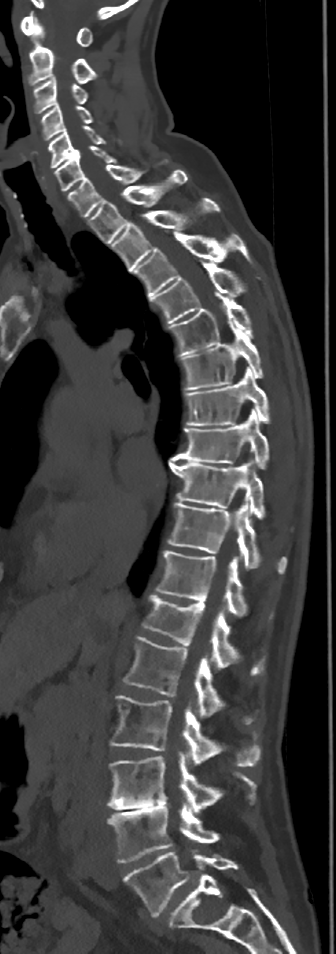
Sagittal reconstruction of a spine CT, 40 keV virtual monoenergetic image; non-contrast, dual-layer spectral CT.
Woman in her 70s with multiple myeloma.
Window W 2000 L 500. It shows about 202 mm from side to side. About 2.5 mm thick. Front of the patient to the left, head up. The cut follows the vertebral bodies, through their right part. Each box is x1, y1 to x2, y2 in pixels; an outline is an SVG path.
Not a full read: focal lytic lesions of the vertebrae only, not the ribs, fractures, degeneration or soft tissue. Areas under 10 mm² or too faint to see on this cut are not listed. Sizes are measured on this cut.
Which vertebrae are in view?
Vertebrae in view: C1 to L5.
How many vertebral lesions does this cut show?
14 osteolytic lesions.
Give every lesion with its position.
- 9 mm osteolytic lesion, at x1=60 y1=170 x2=71 y2=183.
- 5 mm osteolytic lesion, at x1=105 y1=228 x2=112 y2=232.
- 10 mm osteolytic lesion, at x1=193 y1=243 x2=208 y2=252.
- 10 mm osteolytic lesion, at x1=185 y1=337 x2=200 y2=345.
- 16 mm osteolytic lesion, at x1=199 y1=315 x2=212 y2=341.
- 6 mm osteolytic lesion, at x1=200 y1=355 x2=206 y2=363.
- 10 mm osteolytic lesion, at x1=219 y1=365 x2=224 y2=380.
- 6 mm osteolytic lesion, at x1=213 y1=410 x2=216 y2=419.
- 5 mm osteolytic lesion, at x1=179 y1=533 x2=185 y2=539.
- 6 mm osteolytic lesion, at x1=188 y1=518 x2=193 y2=526.
- 16 mm osteolytic lesion, at x1=125 y1=705 x2=141 y2=731.
- 14 mm osteolytic lesion, at x1=136 y1=765 x2=157 y2=780.
- 8 mm osteolytic lesion, at x1=141 y1=818 x2=147 y2=829.
- 7 mm osteolytic lesion, at x1=139 y1=881 x2=148 y2=888.